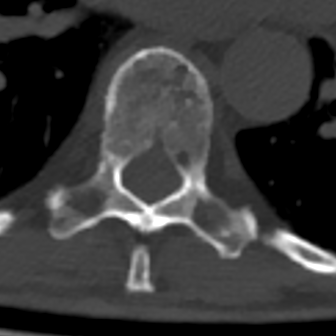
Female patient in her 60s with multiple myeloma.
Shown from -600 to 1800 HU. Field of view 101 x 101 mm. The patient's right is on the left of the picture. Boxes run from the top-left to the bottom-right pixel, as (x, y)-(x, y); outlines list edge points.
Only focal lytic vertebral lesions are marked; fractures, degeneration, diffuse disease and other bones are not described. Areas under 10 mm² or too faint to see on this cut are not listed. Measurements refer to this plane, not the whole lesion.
Transverse CT image centered on the spine, monoenergetic 40 keV image; low-dose, no contrast.
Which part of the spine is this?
Thoracic spine.
Vertebra: (50, 46)-(245, 258).
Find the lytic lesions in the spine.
- 7 by 3 mm focal osteolytic lesion, at (169, 66)-(184, 84).
- 7 by 4 mm focal osteolytic lesion, at (174, 90)-(197, 105).